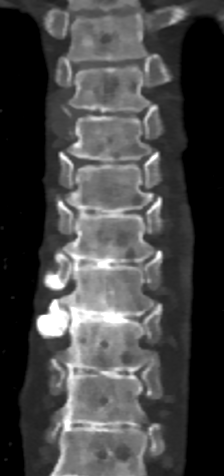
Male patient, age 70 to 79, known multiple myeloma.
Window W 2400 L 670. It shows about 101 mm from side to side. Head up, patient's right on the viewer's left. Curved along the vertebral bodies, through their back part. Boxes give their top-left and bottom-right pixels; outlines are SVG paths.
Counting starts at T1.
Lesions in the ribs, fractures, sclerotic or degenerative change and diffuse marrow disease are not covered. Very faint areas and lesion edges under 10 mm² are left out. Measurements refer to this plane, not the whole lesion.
Spine CT, coronal reformat, 40 keV virtual monoenergetic image; low-dose technique without contrast.
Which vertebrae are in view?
The image shows T1 to T10.
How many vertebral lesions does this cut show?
Seven focal osteolytic lesions.
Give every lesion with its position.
5 by 4 mm focal osteolytic lesion, at x1=100 y1=34 x2=110 y2=42.
12 by 7 mm focal osteolytic lesion, at x1=104 y1=77 x2=118 y2=102.
5 by 4 mm focal osteolytic lesion, at x1=132 y1=196 x2=141 y2=205.
5 by 4 mm focal osteolytic lesion, at x1=117 y1=235 x2=126 y2=245.
5 by 4 mm focal osteolytic lesion, at x1=126 y1=250 x2=135 y2=258.
5 by 4 mm focal osteolytic lesion, at x1=121 y1=353 x2=130 y2=363.
8 by 7 mm focal osteolytic lesion, at x1=115 y1=445 x2=129 y2=461.